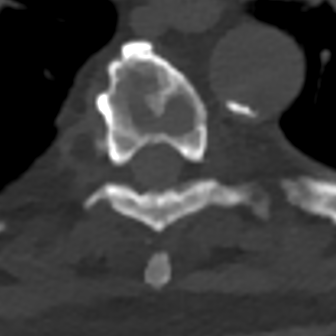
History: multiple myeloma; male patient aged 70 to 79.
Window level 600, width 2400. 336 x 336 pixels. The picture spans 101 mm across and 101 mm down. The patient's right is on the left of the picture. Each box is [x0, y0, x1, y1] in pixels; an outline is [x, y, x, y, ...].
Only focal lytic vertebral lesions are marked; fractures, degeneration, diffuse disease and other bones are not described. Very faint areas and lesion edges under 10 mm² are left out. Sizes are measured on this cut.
Spine CT, axial close-up, monoenergetic 40 keV image; low-dose technique without contrast.
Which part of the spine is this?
The slice lies in the thoracic spine.
Vertebra: [86, 42, 264, 230].
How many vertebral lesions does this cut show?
One focal lytic lesion.
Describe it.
- 2.5 x 1.6 cm focal lytic lesion, outline [133, 72, 143, 78, 156, 76, 156, 90, 144, 96, 144, 102, 156, 117, 164, 112, 165, 105, 172, 98, 185, 98, 193, 110, 192, 129, 177, 136, 151, 129, 142, 132, 133, 123, 125, 104, 125, 97, 132, 88].